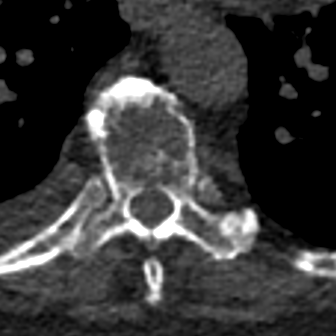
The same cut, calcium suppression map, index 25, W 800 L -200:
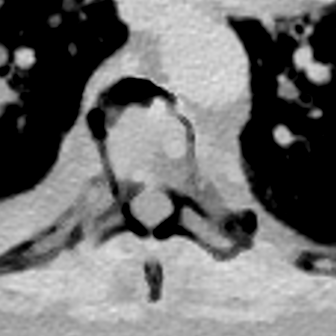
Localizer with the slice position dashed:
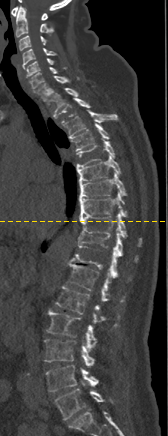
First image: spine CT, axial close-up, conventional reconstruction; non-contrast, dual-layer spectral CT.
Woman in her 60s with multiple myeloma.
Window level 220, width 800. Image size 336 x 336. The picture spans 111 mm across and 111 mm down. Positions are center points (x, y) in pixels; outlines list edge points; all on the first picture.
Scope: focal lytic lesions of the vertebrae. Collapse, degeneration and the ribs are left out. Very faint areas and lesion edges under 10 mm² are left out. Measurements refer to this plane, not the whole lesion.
The slice cuts parts of T8 and T9.
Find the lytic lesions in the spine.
29 mm osteolytic lesion, outline (155, 99) (163, 102) (165, 109) (181, 122) (185, 130) (182, 136) (185, 153) (170, 157) (154, 141) (147, 153) (129, 165) (129, 170) (142, 167) (153, 176) (169, 170) (173, 180) (168, 184) (161, 181) (147, 184) (135, 181) (131, 175) (117, 176) (118, 165) (110, 160) (106, 143) (109, 130) (128, 108) (144, 111).